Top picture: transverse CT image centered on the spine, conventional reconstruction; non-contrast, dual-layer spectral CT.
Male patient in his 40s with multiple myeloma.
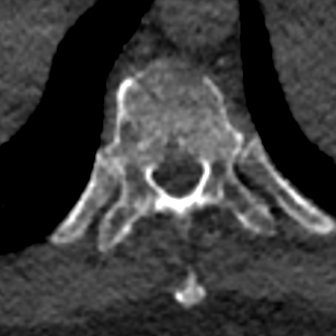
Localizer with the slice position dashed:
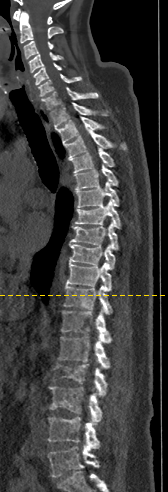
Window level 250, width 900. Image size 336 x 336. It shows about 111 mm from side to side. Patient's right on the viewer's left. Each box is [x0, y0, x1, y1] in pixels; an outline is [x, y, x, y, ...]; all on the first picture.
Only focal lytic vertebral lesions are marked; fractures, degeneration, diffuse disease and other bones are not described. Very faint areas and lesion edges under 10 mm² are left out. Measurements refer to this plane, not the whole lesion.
The slice cuts parts of T10 and T11.
Vertebra: [96, 59, 276, 250].
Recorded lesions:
- 10 by 7 mm focal osteolytic lesion, outline [126, 122, 130, 122, 140, 137, 138, 141, 124, 150, 120, 143, 120, 126]; mean about 80 HU.
- 11 by 6 mm focal osteolytic lesion, outline [127, 166, 136, 166, 142, 172, 147, 186, 144, 194, 132, 193, 132, 186, 126, 179]; mean about 60 HU.
- 12 by 7 mm focal osteolytic lesion, outline [175, 59, 195, 71, 200, 71, 202, 83, 181, 85, 173, 74]; mean about 70 HU.
- 19 by 6 mm focal osteolytic lesion, outline [213, 163, 224, 165, 226, 179, 237, 188, 240, 196, 248, 204, 243, 211, 231, 198, 227, 197, 223, 189, 223, 181, 219, 177, 212, 176]; mean about 0 HU.